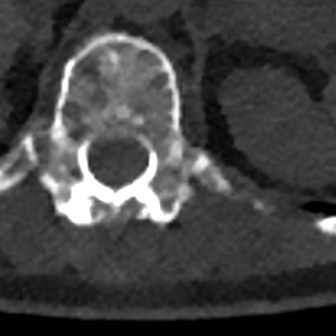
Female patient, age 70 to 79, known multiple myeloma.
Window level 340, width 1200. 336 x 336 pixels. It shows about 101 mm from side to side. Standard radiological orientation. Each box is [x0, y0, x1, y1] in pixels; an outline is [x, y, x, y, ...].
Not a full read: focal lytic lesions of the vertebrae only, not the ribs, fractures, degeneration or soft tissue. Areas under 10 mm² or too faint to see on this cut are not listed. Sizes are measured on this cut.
Spine CT, axial close-up, monoenergetic 40 keV image; non-contrast, dual-layer spectral CT.
Thoracic spine.
This is T12.
T12 lies at [45, 33, 188, 221].
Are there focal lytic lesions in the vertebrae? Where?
Focal lytic lesion, 12 by 6 mm, at [62, 102, 86, 140]. 9 by 7 mm focal lytic lesion, seen as 2 separate areas, of which the first was measured, [75, 56, 100, 81] and [91, 89, 106, 106]. 7 by 4 mm focal lytic lesion, at [150, 72, 168, 88].
Total: three focal lytic lesions. Largest: 12 by 6 mm.